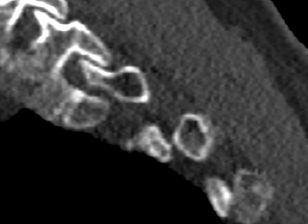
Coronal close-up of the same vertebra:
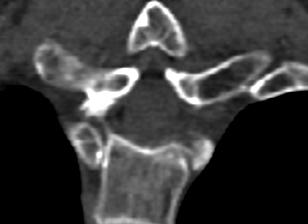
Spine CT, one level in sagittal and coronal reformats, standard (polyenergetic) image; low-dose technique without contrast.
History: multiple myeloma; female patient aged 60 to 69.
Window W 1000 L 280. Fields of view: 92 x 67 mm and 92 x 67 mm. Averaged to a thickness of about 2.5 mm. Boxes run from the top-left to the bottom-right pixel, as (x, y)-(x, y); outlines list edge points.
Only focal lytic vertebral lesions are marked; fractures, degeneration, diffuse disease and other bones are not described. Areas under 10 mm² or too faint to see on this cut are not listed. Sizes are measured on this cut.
Cervical and thoracic spine.
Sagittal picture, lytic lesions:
Osteolytic lesion, 8 mm, at (114, 73)-(138, 96).
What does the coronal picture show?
Osteolytic lesion, 12 mm, at (201, 68)-(237, 97).
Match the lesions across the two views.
Sagittal (114, 73)-(138, 96) matches coronal (201, 68)-(237, 97).